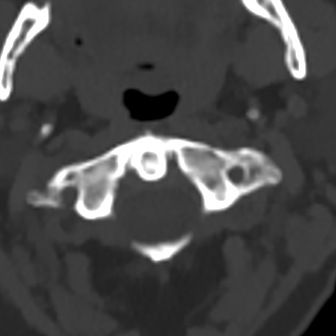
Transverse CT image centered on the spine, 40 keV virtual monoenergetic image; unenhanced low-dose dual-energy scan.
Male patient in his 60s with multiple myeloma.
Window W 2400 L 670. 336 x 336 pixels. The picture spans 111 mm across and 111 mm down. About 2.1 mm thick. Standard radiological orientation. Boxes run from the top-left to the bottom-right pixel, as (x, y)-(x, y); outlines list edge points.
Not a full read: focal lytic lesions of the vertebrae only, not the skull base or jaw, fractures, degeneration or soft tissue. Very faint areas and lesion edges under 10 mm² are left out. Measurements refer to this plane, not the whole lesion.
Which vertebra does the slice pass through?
The slice cuts parts of C1 and C2.
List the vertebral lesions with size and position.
No lytic lesion is recorded on this cut.